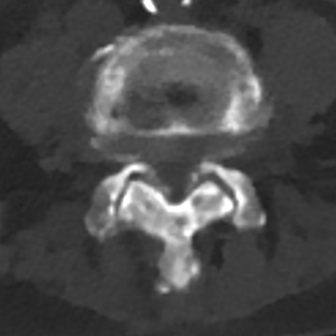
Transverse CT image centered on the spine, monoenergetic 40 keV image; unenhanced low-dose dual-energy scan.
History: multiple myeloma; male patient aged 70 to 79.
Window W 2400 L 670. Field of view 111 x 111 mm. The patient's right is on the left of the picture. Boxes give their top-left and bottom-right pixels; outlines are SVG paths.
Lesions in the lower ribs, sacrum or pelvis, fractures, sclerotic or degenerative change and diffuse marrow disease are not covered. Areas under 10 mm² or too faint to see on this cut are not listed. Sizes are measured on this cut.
Region: lumbar spine.
Lesions:
No lytic lesion is recorded on this cut.